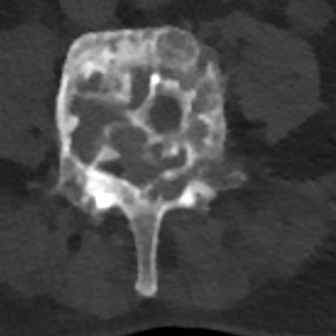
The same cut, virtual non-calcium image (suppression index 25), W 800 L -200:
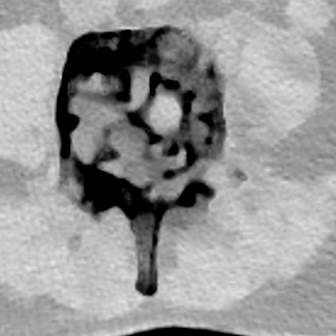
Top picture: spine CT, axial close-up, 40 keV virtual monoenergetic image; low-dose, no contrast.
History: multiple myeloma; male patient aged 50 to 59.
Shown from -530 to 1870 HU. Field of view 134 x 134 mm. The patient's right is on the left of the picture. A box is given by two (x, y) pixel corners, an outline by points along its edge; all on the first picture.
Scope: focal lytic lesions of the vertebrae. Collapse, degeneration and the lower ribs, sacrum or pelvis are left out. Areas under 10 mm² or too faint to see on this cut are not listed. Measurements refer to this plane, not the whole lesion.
Lumbar spine.
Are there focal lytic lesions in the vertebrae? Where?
| Finding | Size | Location |
|---|---|---|
| focal lytic lesion | 26 x 20 mm | seen as 2 separate areas, of which the first was measured, outline (75, 98) (91, 100) (97, 105) (106, 105) (114, 110) (119, 118) (100, 126) (100, 133) (93, 143) (93, 157) (90, 160) (82, 160) (72, 147) (72, 133) (81, 123) (79, 116) (70, 111) and outline (117, 127) (138, 127) (144, 133) (146, 141) (142, 145) (142, 154) (138, 158) (122, 158) (118, 150) (111, 145) (111, 133) |
| focal lytic lesion | 17 x 7 mm | seen as 2 separate areas, of which the first was measured, outline (138, 69) (149, 72) (147, 92) (139, 106) (129, 109) (128, 106) (133, 96) (135, 73) and (79, 76)-(99, 90) |
| focal lytic lesion | 34 x 11 mm | outline (195, 164) (198, 165) (198, 172) (201, 174) (207, 173) (211, 165) (216, 166) (222, 171) (229, 169) (225, 177) (226, 183) (223, 184) (219, 180) (213, 181) (207, 177) (191, 176) (186, 179) (183, 189) (171, 199) (165, 199) (161, 193) (154, 198) (149, 194) (155, 184) (161, 181) (172, 181) (180, 176) (187, 176) |
| focal lytic lesion | 9 x 5 mm | (191, 122)-(203, 143) |